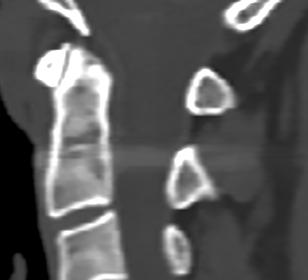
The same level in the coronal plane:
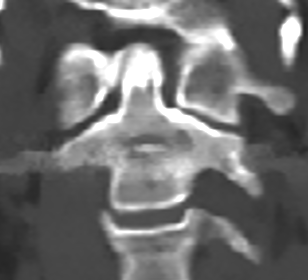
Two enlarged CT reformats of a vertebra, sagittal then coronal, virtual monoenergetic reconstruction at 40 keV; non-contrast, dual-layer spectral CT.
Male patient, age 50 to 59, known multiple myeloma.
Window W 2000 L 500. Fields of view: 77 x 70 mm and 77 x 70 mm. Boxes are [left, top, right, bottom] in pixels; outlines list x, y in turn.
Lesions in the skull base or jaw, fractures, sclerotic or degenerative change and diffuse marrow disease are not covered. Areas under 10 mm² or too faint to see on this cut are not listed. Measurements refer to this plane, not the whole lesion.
Region: cervical spine.
The pictures are centered on C2. Also in view: C1 and C3.
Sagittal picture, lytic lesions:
1.0 x 0.3 cm lytic lesion, outline [94, 130, 99, 131, 94, 143, 62, 144, 67, 137, 78, 137].
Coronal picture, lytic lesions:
1.0 x 0.4 cm lytic lesion, outline [147, 134, 162, 137, 164, 141, 137, 143, 132, 153, 124, 144, 132, 137].
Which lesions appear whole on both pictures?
The lesion at [62, 130, 99, 145] (sagittal) is the one at [124, 134, 164, 153] (coronal).